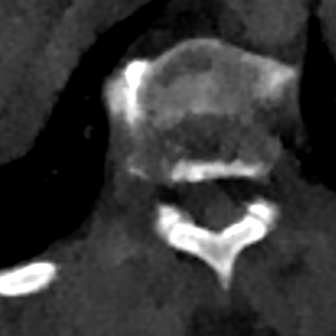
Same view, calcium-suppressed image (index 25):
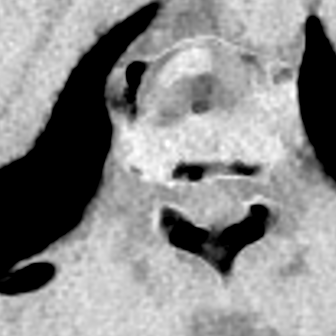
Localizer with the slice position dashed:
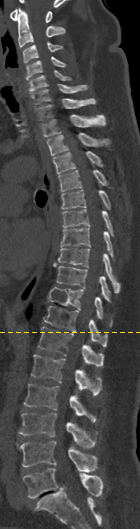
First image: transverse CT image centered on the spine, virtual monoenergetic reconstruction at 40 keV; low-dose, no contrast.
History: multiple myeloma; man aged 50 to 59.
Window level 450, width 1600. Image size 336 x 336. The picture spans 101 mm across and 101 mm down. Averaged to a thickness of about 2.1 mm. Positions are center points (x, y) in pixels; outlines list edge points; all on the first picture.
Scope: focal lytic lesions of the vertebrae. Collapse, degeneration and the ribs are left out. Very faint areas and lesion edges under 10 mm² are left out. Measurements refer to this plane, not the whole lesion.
The slice cuts parts of T11 and T12.
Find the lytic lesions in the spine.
[{"label": "lytic lesion", "size": "9 x 5 mm", "location": "in 2 parts (size of the first), center (196, 60) and center (170, 75)"}]